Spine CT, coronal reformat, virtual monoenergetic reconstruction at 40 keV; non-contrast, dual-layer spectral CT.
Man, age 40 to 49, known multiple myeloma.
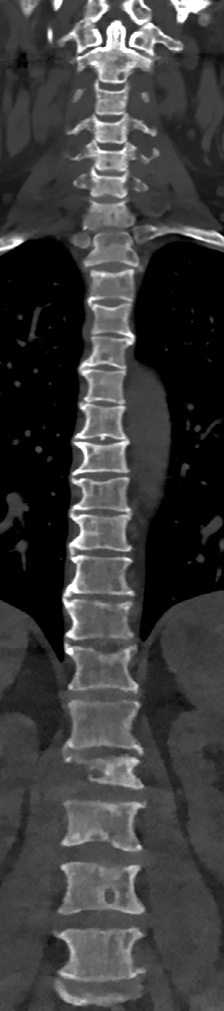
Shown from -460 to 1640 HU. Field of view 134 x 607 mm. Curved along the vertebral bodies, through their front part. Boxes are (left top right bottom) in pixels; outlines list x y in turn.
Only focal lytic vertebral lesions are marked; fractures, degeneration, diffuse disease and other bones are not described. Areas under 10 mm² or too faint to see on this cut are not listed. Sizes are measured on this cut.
Vertebrae in view: C1 to L5.
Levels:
C1: (58 19 182 56); C2: (74 20 153 82); C3: (74 81 148 114); C4: (68 114 156 142); C5: (73 141 159 170); C6: (74 168 147 197); C7: (83 202 135 229); T1: (85 232 138 265); T2: (88 269 134 300); T3: (90 304 131 336); T4: (82 337 131 367); T5: (82 369 124 403); T6: (76 404 125 438); T7: (73 441 128 474); T8: (72 478 129 510); T9: (69 515 130 550); T10: (64 556 133 595); T11: (64 599 133 638); T12: (66 646 138 690); L1: (66 700 141 751); L2: (66 757 143 788); L3: (61 802 144 850); L4: (59 863 144 913); L5: (56 928 142 980)
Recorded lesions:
[{"label": "focal lytic lesion", "size": "8 mm", "location": "(115 56 128 65)"},
{"label": "focal lytic lesion", "size": "5 mm", "location": "(119 72 123 79)"},
{"label": "focal lytic lesion", "size": "6 mm", "location": "(126 251 133 259)"},
{"label": "focal lytic lesion", "size": "6 mm", "location": "(118 278 125 284)"},
{"label": "focal lytic lesion", "size": "5 mm", "location": "(101 354 107 359)"},
{"label": "focal lytic lesion", "size": "4 mm", "location": "(110 420 115 426)"},
{"label": "focal lytic lesion", "size": "6 mm", "location": "(93 485 99 493)"},
{"label": "focal lytic lesion", "size": "6 mm", "location": "(102 524 110 528)"},
{"label": "focal lytic lesion", "size": "17 mm", "location": "(82 624 109 634)"},
{"label": "focal lytic lesion", "size": "6 mm", "location": "(104 610 113 614)"},
{"label": "focal lytic lesion", "size": "20 mm", "location": "(71 763 102 780)"},
{"label": "focal lytic lesion", "size": "20 mm", "location": "outline (121 808 125 809 125 812 128 815 126 829 124 834 121 834 118 830 116 834 110 837 108 834 109 831 103 830 103 826 100 824 100 821 106 818 110 820 115 820 120 817 122 813 120 809)"},
{"label": "focal lytic lesion", "size": "10 mm", "location": "(105 888 113 903)"},
{"label": "focal lytic lesion", "size": "20 mm", "location": "(116 872 128 904)"},
{"label": "focal lytic lesion", "size": "9 mm", "location": "seen as 2 separate areas, of which the first was measured, (124 932 131 946) and (110 935 115 944)"}]